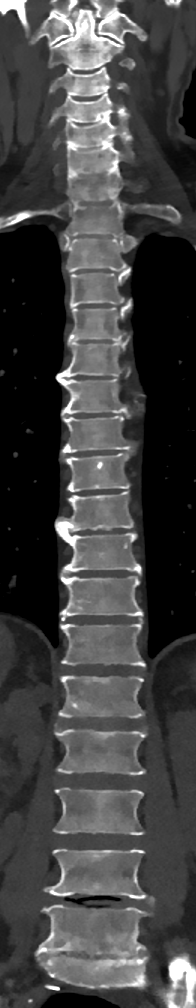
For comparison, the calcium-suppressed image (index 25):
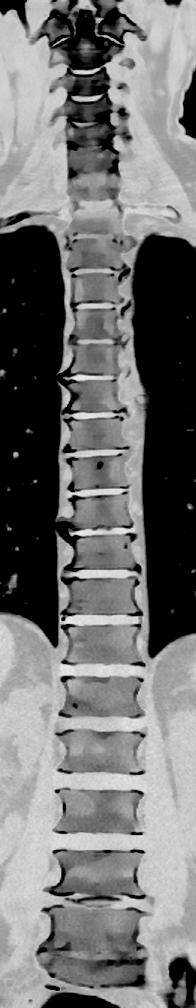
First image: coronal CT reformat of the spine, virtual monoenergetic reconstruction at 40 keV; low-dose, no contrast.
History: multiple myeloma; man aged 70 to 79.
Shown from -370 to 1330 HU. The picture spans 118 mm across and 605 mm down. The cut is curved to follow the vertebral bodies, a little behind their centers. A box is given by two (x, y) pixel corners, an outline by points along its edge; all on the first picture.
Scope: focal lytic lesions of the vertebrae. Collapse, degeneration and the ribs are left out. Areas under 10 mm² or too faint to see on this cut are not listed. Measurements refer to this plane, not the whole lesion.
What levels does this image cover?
Levels shown: C1 to L5.
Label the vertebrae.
C1: (34, 11)-(146, 44); C2: (49, 9)-(135, 69); C3: (49, 67)-(127, 96); C4: (49, 94)-(126, 123); C5: (52, 116)-(129, 147); C6: (54, 138)-(134, 174); C7: (66, 169)-(142, 202); T1: (66, 200)-(122, 235); T2: (66, 238)-(125, 270); T3: (70, 274)-(123, 306); T4: (69, 308)-(122, 340); T5: (59, 342)-(121, 376); T6: (58, 379)-(125, 413); T7: (62, 416)-(128, 451); T8: (66, 454)-(128, 490); T9: (57, 492)-(133, 530); T10: (57, 529)-(140, 571); T11: (60, 576)-(142, 619); T12: (61, 623)-(145, 665); L1: (59, 676)-(143, 717); L2: (55, 730)-(144, 774); L3: (54, 788)-(143, 834); L4: (44, 849)-(146, 897); L5: (37, 905)-(147, 954)
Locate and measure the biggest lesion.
Osteolytic lesion, 12 mm, at (75, 282)-(84, 301).
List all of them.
- Osteolytic lesion, 7 mm, at (52, 51)-(62, 61).
- Osteolytic lesion, 12 mm, at (75, 282)-(84, 301).
- Osteolytic lesion, 5 mm, at (77, 321)-(83, 328).
- Osteolytic lesion, 8 mm, at (103, 320)-(113, 331).